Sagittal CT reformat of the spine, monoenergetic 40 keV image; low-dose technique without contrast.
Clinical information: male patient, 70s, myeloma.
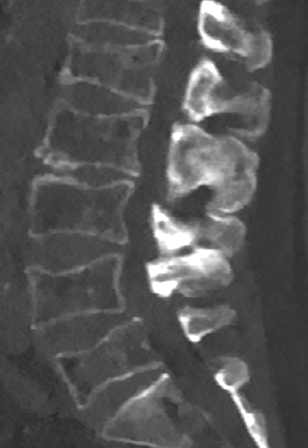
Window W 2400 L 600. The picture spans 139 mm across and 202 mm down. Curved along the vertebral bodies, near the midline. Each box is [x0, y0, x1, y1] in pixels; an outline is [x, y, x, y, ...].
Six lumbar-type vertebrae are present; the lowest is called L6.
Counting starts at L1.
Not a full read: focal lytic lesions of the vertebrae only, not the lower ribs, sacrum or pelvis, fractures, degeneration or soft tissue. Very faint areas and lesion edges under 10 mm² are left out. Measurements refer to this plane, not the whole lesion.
Levels shown: L1 to L6.
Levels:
L1: [76, 0, 270, 69]
L2: [61, 34, 268, 139]
L3: [35, 100, 257, 211]
L4: [28, 175, 244, 263]
L5: [26, 253, 231, 329]
L6: [56, 307, 231, 407]
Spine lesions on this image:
Focal lytic lesion, 2.7 x 2.0 cm, in 2 parts (size of the first), outline [53, 185, 78, 190, 79, 193, 76, 195, 79, 199, 76, 204, 78, 210, 73, 214, 70, 226, 65, 224, 61, 217, 62, 224, 57, 224, 55, 228, 50, 227, 46, 231, 37, 232, 37, 226, 43, 220, 35, 209, 37, 196, 43, 192, 43, 187, 50, 188] and [92, 190, 125, 231]. 1.0 x 0.7 cm focal lytic lesion, at [55, 277, 73, 296]. 2.3 x 1.2 cm focal lytic lesion, at [92, 259, 118, 308]. 1.1 x 0.7 cm focal lytic lesion, in 2 parts (size of the first), [63, 359, 77, 380] and [77, 383, 91, 393]. Focal lytic lesion, 1.5 x 1.1 cm, at [124, 338, 151, 364].
Total: five focal lytic lesions. The largest measures 2.7 x 2.0 cm.